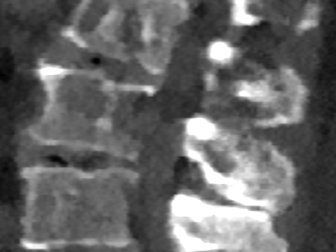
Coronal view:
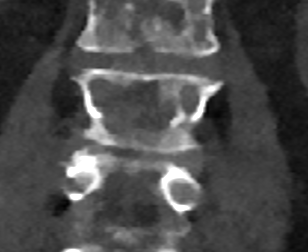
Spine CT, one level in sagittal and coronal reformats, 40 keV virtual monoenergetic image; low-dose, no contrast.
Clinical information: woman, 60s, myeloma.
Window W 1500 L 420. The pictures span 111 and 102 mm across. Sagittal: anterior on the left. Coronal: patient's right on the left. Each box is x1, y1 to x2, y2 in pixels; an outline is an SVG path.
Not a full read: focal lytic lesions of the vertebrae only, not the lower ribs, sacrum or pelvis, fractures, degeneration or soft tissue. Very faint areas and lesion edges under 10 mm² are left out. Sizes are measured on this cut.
The pictures show the thoracic and lumbar spine.
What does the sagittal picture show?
| Finding | Size | Location |
|---|---|---|
| osteolytic lesion | 15 by 7 mm | seen as 2 separate areas, of which the first was measured, x1=118 y1=7 x2=140 y2=52 and x1=79 y1=0 x2=108 y2=32 |
| osteolytic lesion | 31 by 16 mm | outline M67 77L97 79L99 89L110 96L116 91L145 94L147 103L137 121V138L115 131L113 120L108 116L90 121L81 112L68 111L67 103L62 100V81Z |
| osteolytic lesion | 14 by 7 mm | seen as 2 separate areas, of which the first was measured, x1=32 y1=189 x2=55 y2=230 and x1=89 y1=213 x2=110 y2=224 |
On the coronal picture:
| Label | Size on this cut | Position |
|---|---|---|
| osteolytic lesion | partly visible | seen as 3 separate areas, outline M96 0H125L116 17L127 27L131 25L135 16L132 0H167L180 5L184 10V26L176 32L168 21L156 15L145 17L140 22L142 40H137L106 20L105 10L96 8Z, x1=194 y1=21 x2=209 y2=45 and x1=191 y1=0 x2=202 y2=12 |
| osteolytic lesion | 30 by 19 mm | seen as 2 separate areas, of which the first was measured, outline M97 78L124 87L138 81L156 80L160 100L171 103L175 112L166 125L157 130L136 127L123 134L111 131L105 125L104 112L93 104L88 87L90 81Z and x1=181 y1=85 x2=199 y2=114 |